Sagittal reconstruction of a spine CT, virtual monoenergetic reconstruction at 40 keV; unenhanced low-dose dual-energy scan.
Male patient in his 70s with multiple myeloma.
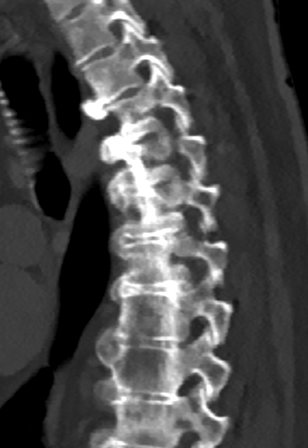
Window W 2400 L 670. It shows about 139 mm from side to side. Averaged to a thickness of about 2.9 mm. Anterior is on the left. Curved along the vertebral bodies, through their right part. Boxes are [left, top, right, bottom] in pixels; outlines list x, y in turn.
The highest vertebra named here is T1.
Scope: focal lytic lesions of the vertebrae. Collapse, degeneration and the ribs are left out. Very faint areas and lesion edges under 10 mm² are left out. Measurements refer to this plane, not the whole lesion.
Vertebrae in view: T1 to T10.
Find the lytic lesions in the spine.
Osteolytic lesion, 1.8 x 1.3 cm, outline [135, 303, 144, 303, 151, 309, 150, 312, 144, 313, 140, 317, 142, 321, 141, 326, 143, 328, 152, 327, 157, 331, 156, 335, 147, 335, 137, 331, 133, 339, 128, 336, 131, 328, 135, 325, 137, 318, 137, 314, 133, 308].
Osteolytic lesion, 2.0 x 1.3 cm, at [122, 349, 163, 377].